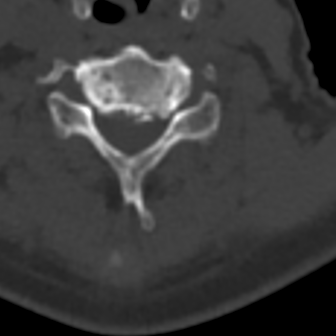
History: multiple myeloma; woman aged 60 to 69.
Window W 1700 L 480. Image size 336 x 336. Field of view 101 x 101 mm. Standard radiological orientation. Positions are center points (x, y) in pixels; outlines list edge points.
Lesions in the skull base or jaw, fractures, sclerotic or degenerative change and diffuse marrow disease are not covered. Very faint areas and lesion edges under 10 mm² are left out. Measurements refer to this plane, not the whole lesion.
Transverse CT image centered on the spine, conventional image; unenhanced low-dose dual-energy scan.
Region: cervical spine.
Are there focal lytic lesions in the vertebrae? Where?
No lytic lesion is recorded on this cut.